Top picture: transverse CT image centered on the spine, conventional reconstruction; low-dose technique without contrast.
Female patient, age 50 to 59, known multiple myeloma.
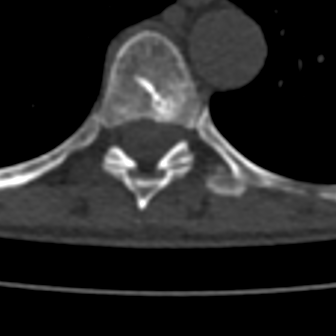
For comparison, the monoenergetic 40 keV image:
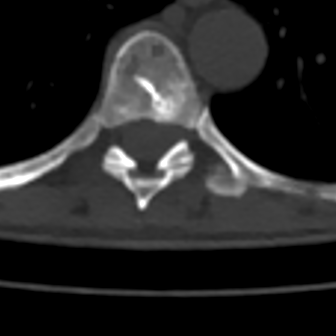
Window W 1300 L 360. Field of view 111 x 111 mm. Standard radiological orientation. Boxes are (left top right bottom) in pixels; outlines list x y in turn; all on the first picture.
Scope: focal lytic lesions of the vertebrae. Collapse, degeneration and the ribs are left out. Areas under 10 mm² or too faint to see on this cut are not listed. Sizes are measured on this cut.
The slice lies in the thoracic spine.
Vertebra: (102 31 198 207).
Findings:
Osteolytic lesion, 7 x 4 mm, at (126 54 138 74). 4 x 4 mm osteolytic lesion, at (152 45 163 56).
Total: two osteolytic lesions. The largest measures 7 x 4 mm.